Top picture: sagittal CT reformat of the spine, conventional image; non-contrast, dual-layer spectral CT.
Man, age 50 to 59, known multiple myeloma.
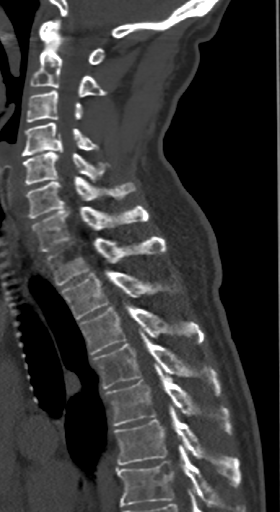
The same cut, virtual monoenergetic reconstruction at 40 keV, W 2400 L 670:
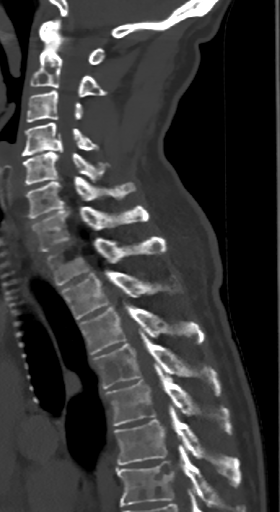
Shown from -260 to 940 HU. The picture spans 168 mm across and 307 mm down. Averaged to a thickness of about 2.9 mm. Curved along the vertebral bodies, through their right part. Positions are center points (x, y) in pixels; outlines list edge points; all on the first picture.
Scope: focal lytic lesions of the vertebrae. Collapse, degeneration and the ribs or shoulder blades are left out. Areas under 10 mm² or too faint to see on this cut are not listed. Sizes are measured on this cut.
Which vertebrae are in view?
Levels shown: C1 to T8.
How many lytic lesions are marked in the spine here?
Eight lytic lesions.
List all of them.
8 by 5 mm lytic lesion, in 2 parts (size of the first), center (50, 68) and center (42, 78).
7 by 5 mm lytic lesion, at center (47, 242).
11 by 8 mm lytic lesion, at center (70, 253).
17 by 12 mm lytic lesion, at center (117, 370).
10 by 5 mm lytic lesion, at center (144, 409).
7 by 5 mm lytic lesion, at center (142, 494).
12 by 6 mm lytic lesion, at center (161, 471).
7 by 5 mm lytic lesion, at center (158, 492).